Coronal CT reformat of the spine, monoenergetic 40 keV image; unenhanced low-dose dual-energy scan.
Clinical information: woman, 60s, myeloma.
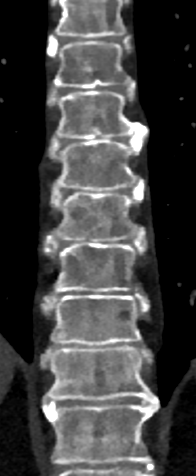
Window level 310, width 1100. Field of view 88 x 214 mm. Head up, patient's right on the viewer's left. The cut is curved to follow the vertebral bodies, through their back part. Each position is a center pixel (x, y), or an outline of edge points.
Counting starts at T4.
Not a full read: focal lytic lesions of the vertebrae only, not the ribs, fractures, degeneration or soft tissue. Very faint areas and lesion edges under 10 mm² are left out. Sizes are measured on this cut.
The image shows T4 to L1.
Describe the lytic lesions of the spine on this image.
Lytic lesion, partly shown, at center (110, 12). 11 x 6 mm lytic lesion, at center (68, 69). 13 x 5 mm lytic lesion, at center (119, 268). Lytic lesion, 5 x 4 mm, at center (123, 315).
Total: four lytic lesions.